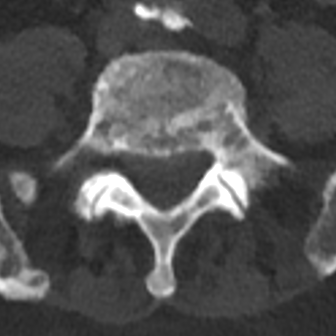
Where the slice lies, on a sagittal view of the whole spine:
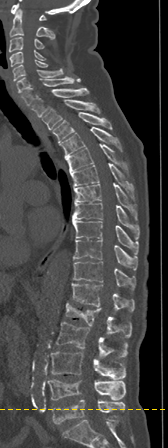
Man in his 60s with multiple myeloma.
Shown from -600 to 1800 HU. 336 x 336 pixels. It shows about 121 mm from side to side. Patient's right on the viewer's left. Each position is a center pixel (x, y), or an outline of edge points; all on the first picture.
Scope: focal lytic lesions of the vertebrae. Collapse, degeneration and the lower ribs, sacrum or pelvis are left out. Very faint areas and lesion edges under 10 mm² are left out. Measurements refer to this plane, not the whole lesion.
First image: axial CT of the spine, zoomed in, monoenergetic 40 keV image; low-dose, no contrast.
Level: L5.
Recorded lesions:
Lytic lesion, 6 by 3 mm, at center (167, 140).
Lytic lesion, 20 by 14 mm, outline (169, 58) (188, 64) (194, 71) (198, 69) (200, 71) (199, 87) (196, 87) (194, 77) (190, 77) (186, 82) (189, 94) (184, 96) (184, 110) (182, 112) (179, 110) (180, 104) (172, 101) (169, 105) (163, 100) (163, 95) (167, 91) (175, 94) (177, 98) (185, 95) (185, 84) (180, 77) (174, 75) (172, 69) (169, 70) (170, 80) (163, 75) (163, 62).